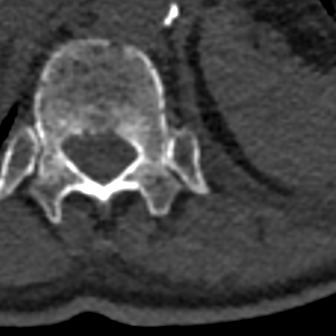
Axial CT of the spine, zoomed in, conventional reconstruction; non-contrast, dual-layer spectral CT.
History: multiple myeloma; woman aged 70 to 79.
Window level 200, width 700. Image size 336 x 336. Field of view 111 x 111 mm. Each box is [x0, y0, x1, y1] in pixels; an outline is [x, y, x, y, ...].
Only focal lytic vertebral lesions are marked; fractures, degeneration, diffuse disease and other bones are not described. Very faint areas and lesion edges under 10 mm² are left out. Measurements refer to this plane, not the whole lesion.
The slice lies in the thoracic spine.
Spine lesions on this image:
| Finding | Size | Location |
|---|---|---|
| osteolytic lesion | 5 x 4 mm | [73, 60, 87, 71] |